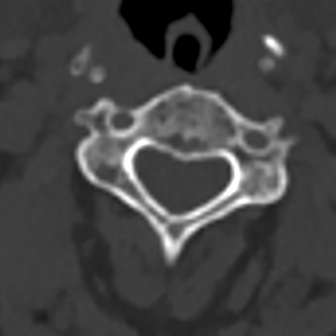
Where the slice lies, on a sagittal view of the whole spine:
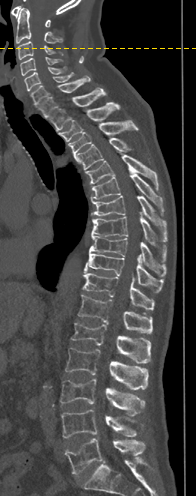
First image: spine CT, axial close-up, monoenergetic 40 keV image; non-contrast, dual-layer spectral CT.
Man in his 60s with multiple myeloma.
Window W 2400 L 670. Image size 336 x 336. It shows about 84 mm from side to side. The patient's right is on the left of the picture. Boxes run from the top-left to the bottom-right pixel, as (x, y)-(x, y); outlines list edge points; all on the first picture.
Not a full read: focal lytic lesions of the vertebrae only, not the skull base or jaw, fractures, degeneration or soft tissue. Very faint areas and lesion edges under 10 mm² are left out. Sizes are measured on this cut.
This is C3.
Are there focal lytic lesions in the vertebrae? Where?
Osteolytic lesion, 11 x 4 mm, outline (173, 134) (180, 135) (186, 141) (196, 137) (206, 142) (206, 147) (183, 152) (163, 141) (163, 138). 5 x 2 mm osteolytic lesion, at (216, 118)-(232, 132).
Summary: two osteolytic lesions. The largest measures 11 x 4 mm.